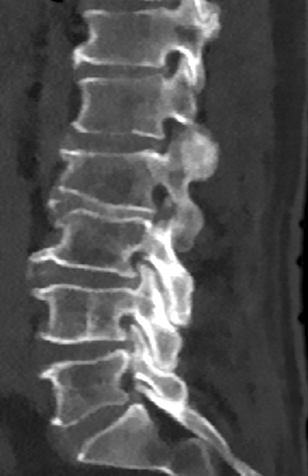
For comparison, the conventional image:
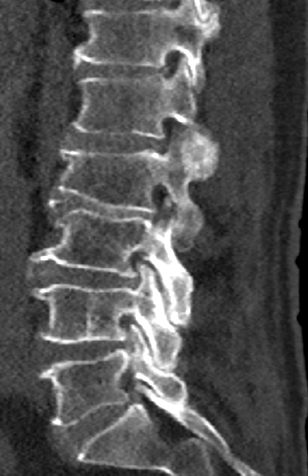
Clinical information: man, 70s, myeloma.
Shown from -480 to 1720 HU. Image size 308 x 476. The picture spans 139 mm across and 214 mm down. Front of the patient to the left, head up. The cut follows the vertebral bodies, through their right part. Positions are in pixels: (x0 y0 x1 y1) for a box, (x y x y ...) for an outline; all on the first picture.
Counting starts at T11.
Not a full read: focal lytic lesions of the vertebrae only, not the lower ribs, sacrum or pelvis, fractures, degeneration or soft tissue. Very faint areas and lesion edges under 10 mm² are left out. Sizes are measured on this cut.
First image: spine CT, sagittal reformat, 40 keV virtual monoenergetic image; low-dose technique without contrast.
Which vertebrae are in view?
Levels shown: T11 to L5.
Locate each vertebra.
T11: (193 0 213 19)
T12: (73 0 218 87)
L1: (73 61 216 177)
L2: (58 132 202 243)
L3: (30 200 192 323)
L4: (32 266 181 368)
L5: (39 326 187 425)
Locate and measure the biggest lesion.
Focal osteolytic lesion, 20 x 8 mm, outline (76 245 85 246 88 249 98 248 102 252 113 256 114 259 109 263 81 263 74 259 71 254 72 249).
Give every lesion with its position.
Focal osteolytic lesion, 10 x 5 mm, at (175 27 194 39).
Focal osteolytic lesion, 20 x 8 mm, outline (76 245 85 246 88 249 98 248 102 252 113 256 114 259 109 263 81 263 74 259 71 254 72 249).